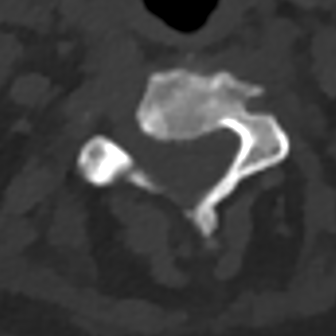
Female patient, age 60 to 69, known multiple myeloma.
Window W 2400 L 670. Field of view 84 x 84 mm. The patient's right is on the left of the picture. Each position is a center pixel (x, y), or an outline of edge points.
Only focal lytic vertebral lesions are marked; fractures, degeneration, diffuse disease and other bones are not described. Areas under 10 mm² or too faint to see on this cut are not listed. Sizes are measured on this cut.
Axial CT slice, enlarged on the vertebra, virtual monoenergetic reconstruction at 40 keV; non-contrast, dual-layer spectral CT.
The slice lies in the cervical spine.
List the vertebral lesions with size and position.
No focal lytic lesion is marked on this image.